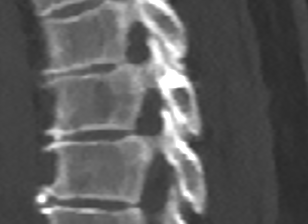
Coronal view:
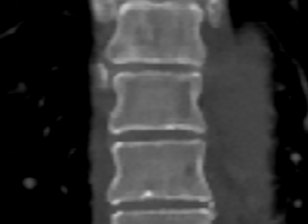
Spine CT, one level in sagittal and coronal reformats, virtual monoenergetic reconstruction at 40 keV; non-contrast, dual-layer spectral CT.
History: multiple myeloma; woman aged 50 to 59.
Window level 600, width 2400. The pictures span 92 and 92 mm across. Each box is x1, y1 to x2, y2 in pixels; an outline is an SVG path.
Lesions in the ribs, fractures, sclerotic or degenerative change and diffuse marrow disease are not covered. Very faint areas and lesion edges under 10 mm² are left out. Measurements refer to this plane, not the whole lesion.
Region: thoracic spine.
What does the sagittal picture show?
- Focal osteolytic lesion, 11 by 6 mm, at x1=94 y1=82 x2=113 y2=117.
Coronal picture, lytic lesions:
- Focal osteolytic lesion, 11 by 3 mm, at x1=178 y1=82 x2=189 y2=117.
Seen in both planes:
Sagittal x1=94 y1=82 x2=113 y2=117 matches coronal x1=178 y1=82 x2=189 y2=117; AP 6 mm, transverse 3 mm, craniocaudal 11 mm.